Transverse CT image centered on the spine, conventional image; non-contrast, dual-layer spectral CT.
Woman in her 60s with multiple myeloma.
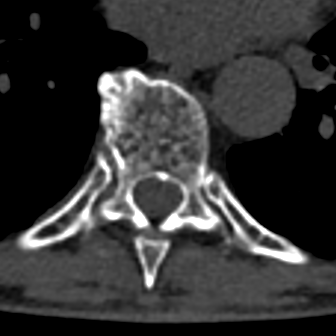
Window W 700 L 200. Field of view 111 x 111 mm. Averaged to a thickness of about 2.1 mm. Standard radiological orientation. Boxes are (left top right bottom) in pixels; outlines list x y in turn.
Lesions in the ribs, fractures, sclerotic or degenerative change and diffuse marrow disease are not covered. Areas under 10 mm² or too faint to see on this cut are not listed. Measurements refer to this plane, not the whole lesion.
Thoracic spine.
The vertebra's cross-section is at (97 71 221 230).
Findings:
| Label | Size on this cut | Position |
|---|---|---|
| focal osteolytic lesion | 0.6 x 0.4 cm | in 2 parts (size of the first), (183 147 200 159) and (160 131 186 141) |